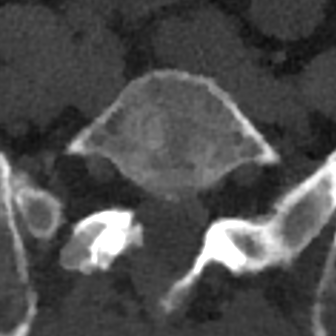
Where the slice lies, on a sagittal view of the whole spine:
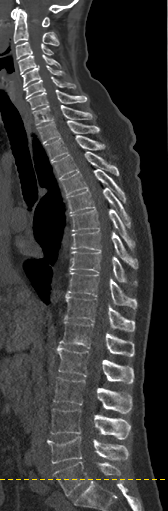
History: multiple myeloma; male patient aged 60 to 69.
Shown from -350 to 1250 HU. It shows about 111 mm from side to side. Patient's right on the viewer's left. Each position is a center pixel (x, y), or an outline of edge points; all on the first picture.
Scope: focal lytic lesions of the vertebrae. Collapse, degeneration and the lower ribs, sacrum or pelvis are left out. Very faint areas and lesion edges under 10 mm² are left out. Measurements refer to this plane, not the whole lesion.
Top picture: axial CT of the spine, zoomed in, 40 keV virtual monoenergetic image; non-contrast, dual-layer spectral CT.
The slice passes through L5.
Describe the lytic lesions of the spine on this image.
Lytic lesion, 0.9 x 0.4 cm, at center (115, 121). Lytic lesion, 1.4 x 0.4 cm, at center (172, 162).
In all, two lytic lesions on this image. Largest: 1.4 x 0.4 cm.